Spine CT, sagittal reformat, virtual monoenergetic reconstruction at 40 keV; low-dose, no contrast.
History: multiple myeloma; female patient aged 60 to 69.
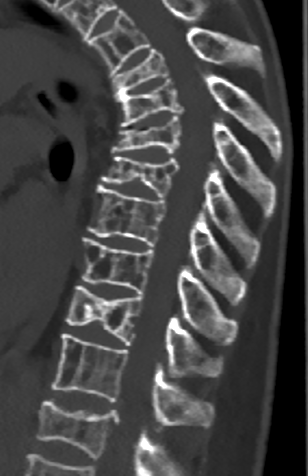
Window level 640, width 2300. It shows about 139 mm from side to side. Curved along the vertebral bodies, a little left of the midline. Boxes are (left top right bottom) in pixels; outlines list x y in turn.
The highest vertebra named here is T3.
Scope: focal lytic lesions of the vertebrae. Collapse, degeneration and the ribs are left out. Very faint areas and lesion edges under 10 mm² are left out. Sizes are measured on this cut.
Vertebrae in view: T3 to L2.
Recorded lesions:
Focal lytic lesion, 12 by 6 mm, at (74 2 100 15).
Focal lytic lesion, 10 by 8 mm, seen as 2 separate areas, of which the first was measured, (114 34 133 53) and (99 40 118 64).
Focal lytic lesion, 5 by 3 mm, seen as 2 separate areas, of which the first was measured, (162 94 168 104) and (139 99 147 105).
Focal lytic lesion, 6 by 5 mm, at (159 131 170 141).
Focal lytic lesion, 14 by 11 mm, seen as 2 separate areas, of which the first was measured, outline (110 205 117 205 124 213 131 215 129 224 124 231 121 230 120 222 118 222 113 229 106 228 106 221 114 219 117 216 115 213 108 212 108 207) and (147 209 153 224).
Focal lytic lesion, 15 by 10 mm, seen as 2 separate areas, of which the first was measured, outline (90 247 98 248 98 258 100 260 104 258 106 254 111 254 109 259 111 264 106 276 92 276 95 272 97 263 89 257) and outline (128 256 133 258 133 270 142 277 139 287 129 280 119 280 119 277 123 272 123 261).
Focal lytic lesion, 10 by 6 mm, at (108 307 122 327).
Focal lytic lesion, 20 by 7 mm, seen as 2 separate areas, of which the first was measured, outline (75 345 81 346 79 361 70 382 63 385 60 380 63 375 63 370 69 364 67 361 67 349) and (82 367 90 383).
Focal lytic lesion, 5 by 4 mm, seen as 2 separate areas, of which the first was measured, (77 430 85 439) and (55 422 63 431).